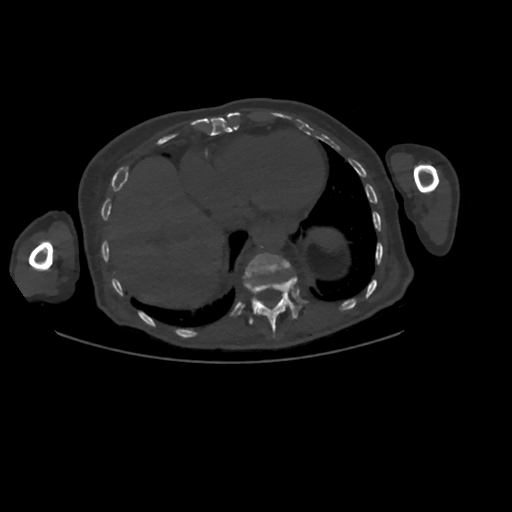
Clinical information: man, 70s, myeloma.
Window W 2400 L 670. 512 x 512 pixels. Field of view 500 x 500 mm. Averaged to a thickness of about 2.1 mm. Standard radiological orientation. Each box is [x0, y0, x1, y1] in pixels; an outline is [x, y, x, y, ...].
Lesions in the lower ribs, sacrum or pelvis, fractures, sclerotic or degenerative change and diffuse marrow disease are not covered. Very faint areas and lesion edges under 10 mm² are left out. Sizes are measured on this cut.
CT, axial slice, full field of view, virtual monoenergetic reconstruction at 40 keV; non-contrast, dual-layer spectral CT.
The slice lies in the thoracic and lumbar spine.
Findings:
No lytic lesion is recorded on this cut.